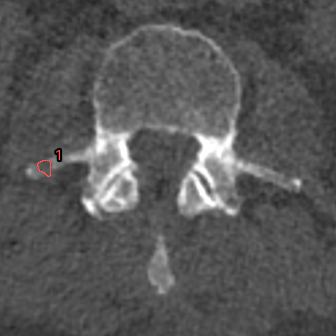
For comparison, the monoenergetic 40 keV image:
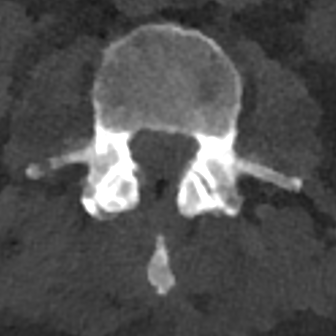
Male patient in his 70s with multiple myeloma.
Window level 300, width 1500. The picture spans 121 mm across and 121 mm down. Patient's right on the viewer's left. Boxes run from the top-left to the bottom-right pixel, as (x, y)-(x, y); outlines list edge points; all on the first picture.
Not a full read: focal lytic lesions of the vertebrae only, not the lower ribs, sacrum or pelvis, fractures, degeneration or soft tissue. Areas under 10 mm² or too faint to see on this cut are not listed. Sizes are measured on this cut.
First image: axial CT of the spine, zoomed in, conventional image; non-contrast, dual-layer spectral CT.
Region: lumbar spine.
Vertebra: (26, 25)-(301, 214).
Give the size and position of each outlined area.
1. Focal osteolytic lesion, 0.6 x 0.4 cm, at (38, 161)-(49, 175).